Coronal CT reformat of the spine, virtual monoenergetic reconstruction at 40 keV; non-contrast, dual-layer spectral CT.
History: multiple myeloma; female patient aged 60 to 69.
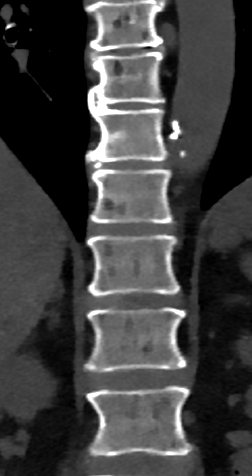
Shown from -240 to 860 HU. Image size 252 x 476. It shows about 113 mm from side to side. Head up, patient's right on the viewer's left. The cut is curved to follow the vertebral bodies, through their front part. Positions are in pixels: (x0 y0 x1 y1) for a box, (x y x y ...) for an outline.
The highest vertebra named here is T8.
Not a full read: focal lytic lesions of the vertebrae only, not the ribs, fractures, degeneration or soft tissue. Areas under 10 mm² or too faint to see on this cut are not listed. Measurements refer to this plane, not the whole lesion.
Vertebrae in view: T8 to L2.
Spine lesions on this image:
9 x 6 mm lytic lesion, at (113 12 128 28). Lytic lesion, 7 x 4 mm, at (113 61 122 75). Lytic lesion, 6 x 5 mm, at (102 199 112 209). Lytic lesion, 11 x 6 mm, at (153 398 169 417).
Total: four lytic lesions. Largest: 11 x 6 mm.